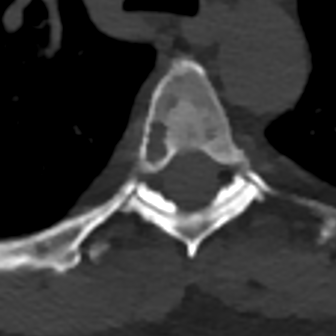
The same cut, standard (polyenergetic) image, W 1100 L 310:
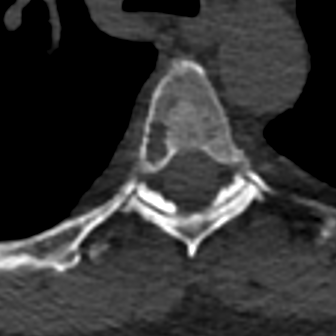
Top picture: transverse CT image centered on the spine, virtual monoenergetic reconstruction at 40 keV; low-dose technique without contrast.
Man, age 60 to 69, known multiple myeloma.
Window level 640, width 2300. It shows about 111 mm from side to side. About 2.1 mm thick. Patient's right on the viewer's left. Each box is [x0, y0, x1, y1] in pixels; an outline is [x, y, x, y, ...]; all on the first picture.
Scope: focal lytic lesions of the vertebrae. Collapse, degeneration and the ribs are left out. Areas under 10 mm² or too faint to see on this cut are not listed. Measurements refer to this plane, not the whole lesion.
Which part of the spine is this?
Thoracic spine.
The slice cuts parts of T5 and T6.
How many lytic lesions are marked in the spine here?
Two osteolytic lesions.
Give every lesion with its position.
Osteolytic lesion, 13 x 7 mm, at [146, 123, 166, 160].
Osteolytic lesion, 5 x 4 mm, at [167, 95, 178, 109].